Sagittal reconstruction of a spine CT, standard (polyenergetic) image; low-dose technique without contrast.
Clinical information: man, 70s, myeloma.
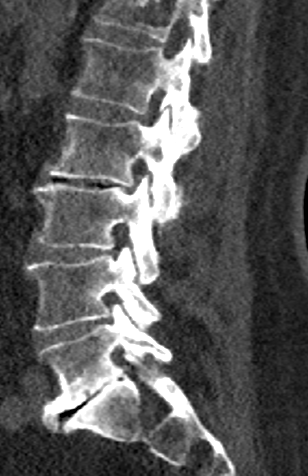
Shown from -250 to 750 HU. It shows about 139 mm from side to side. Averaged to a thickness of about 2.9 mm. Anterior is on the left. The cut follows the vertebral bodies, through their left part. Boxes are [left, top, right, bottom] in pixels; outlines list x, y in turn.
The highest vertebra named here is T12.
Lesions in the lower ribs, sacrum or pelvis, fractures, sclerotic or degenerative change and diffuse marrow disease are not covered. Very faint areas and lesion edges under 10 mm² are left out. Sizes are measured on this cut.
Vertebrae in view: T12 to L5.
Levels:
T12: [93, 0, 211, 63]; L1: [73, 37, 200, 146]; L2: [49, 104, 191, 223]; L3: [34, 176, 159, 282]; L4: [27, 248, 159, 329]; L5: [40, 305, 171, 417]
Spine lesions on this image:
Partly shown osteolytic lesion, at [134, 0, 174, 25]; about 20 HU inside.
0.5 x 0.4 cm osteolytic lesion, at [97, 132, 108, 143].
0.8 x 0.6 cm osteolytic lesion, at [88, 203, 101, 220].